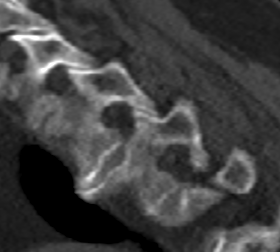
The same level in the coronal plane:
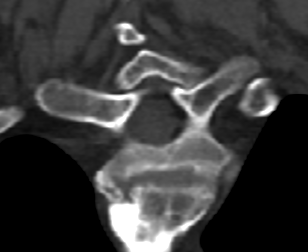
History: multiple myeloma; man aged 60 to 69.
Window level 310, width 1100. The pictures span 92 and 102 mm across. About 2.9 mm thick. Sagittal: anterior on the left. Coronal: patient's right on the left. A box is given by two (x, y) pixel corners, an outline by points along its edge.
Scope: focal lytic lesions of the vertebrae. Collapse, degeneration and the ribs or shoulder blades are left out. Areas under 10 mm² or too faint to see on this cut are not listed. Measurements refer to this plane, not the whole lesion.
Sagittal and coronal CT close-ups of one vertebra, conventional image; low-dose, no contrast.
Cervical and thoracic spine.
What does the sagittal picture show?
8 by 5 mm focal osteolytic lesion, at (93, 75)-(115, 89).
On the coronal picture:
8 by 4 mm focal osteolytic lesion, at (194, 86)-(214, 106).
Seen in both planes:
Sagittal (93, 75)-(115, 89) matches coronal (194, 86)-(214, 106).